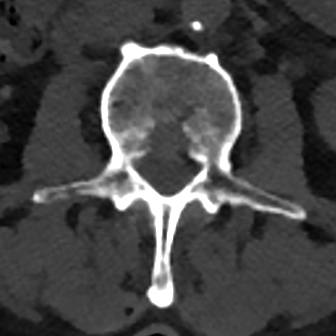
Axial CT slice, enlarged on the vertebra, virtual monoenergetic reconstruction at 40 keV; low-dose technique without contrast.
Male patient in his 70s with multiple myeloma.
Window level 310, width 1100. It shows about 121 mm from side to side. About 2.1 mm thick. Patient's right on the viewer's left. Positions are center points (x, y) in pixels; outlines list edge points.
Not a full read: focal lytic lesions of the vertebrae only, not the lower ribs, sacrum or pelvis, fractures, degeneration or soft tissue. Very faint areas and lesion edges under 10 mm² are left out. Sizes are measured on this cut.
Lumbar spine.
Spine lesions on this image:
Osteolytic lesion, 13 mm, at center (169, 135).
In all, one osteolytic lesion on this image.